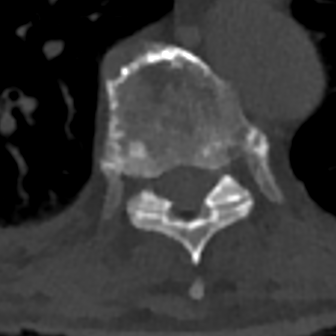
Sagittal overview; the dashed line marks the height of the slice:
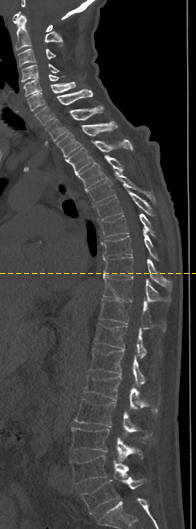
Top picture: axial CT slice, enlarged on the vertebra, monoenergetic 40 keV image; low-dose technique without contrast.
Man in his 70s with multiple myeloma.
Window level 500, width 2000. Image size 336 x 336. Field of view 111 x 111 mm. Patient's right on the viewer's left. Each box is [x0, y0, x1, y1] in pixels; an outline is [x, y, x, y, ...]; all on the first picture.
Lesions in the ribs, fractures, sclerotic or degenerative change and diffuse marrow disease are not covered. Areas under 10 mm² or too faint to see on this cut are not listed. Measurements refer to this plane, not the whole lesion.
Levels in the slice: T9 and T10.
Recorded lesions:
| Label | Size on this cut | Position |
|---|---|---|
| osteolytic lesion | 1.4 x 1.2 cm | outline [160, 63, 164, 63, 166, 71, 181, 72, 182, 81, 176, 87, 167, 82, 160, 94, 161, 102, 155, 103, 154, 89, 142, 78, 142, 69] |